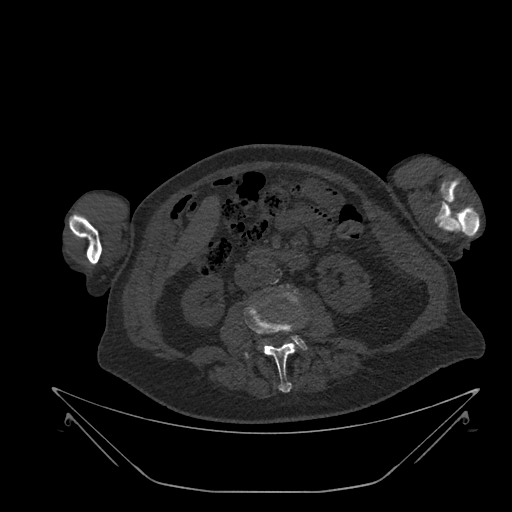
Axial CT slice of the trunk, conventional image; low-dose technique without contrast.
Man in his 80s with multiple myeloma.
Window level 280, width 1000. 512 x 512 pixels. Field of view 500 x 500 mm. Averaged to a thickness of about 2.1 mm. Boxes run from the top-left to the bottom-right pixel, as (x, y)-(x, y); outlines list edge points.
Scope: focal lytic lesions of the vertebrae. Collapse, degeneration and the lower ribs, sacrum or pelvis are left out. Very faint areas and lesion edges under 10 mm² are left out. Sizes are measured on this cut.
The slice lies in the lumbar spine.
The slice cuts parts of L3 and L4.
The vertebra's cross-section is at (245, 308)-(294, 392).
Lesions:
No lytic lesion was outlined on this cut.